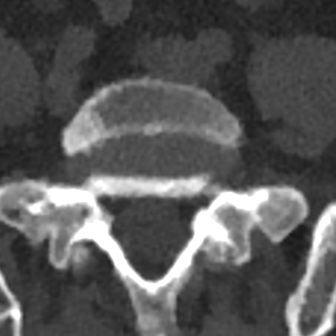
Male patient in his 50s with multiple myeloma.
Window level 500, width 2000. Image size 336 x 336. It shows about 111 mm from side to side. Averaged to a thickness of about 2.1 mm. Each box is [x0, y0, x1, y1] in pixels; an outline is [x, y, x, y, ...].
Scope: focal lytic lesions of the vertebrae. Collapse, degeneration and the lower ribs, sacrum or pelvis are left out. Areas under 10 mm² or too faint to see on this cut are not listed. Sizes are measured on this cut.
Spine CT, axial close-up, virtual monoenergetic reconstruction at 40 keV; low-dose, no contrast.
Lumbar spine.
The vertebra's cross-section is at [61, 79, 241, 261].
Lesions:
No lytic lesion is recorded on this cut.